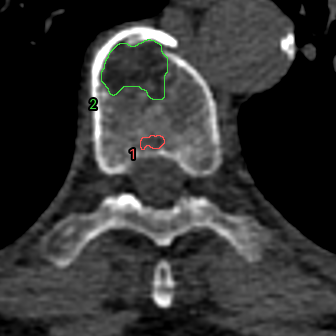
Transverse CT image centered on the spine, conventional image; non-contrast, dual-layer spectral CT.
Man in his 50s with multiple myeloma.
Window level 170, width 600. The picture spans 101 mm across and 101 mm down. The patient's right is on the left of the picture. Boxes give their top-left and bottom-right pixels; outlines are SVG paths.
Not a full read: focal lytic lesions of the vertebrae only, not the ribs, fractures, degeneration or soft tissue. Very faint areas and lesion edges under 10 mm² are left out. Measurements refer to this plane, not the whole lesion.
The slice lies in the thoracic spine.
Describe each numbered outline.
1. Lytic lesion, 7 x 4 mm, at x1=141 y1=136 x2=163 y2=148.
2. Lytic lesion, 21 x 17 mm, at x1=102 y1=40 x2=166 y2=98; mean about -20 HU.